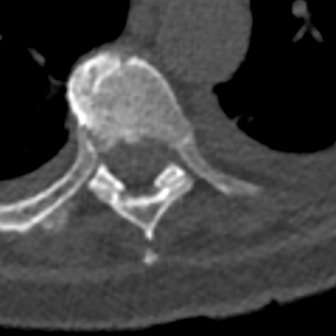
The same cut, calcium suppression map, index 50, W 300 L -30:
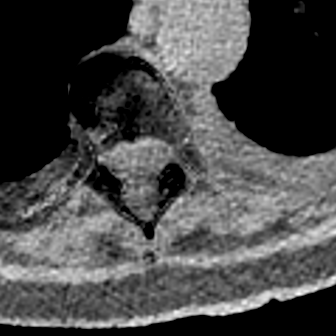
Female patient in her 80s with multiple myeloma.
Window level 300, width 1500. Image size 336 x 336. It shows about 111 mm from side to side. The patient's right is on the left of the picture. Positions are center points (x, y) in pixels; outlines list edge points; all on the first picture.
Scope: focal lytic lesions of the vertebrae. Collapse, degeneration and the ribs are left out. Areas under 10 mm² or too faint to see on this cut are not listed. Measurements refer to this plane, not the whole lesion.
Top picture: transverse CT image centered on the spine, standard (polyenergetic) image; unenhanced low-dose dual-energy scan.
Region: thoracic spine.
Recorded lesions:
No lytic lesion was outlined on this cut.